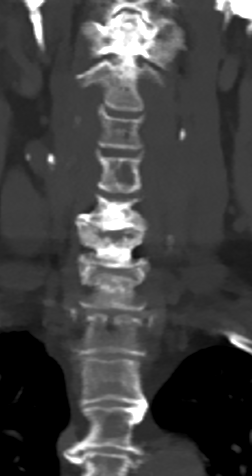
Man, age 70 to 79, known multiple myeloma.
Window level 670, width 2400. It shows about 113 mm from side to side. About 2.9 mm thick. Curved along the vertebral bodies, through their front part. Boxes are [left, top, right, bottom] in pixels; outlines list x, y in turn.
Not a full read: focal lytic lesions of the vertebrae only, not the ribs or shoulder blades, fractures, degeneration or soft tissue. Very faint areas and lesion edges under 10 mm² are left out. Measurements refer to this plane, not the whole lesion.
Spine CT, coronal reformat, monoenergetic 40 keV image; unenhanced low-dose dual-energy scan.
Levels shown: C1 to T4.
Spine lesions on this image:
| Finding | Size | Location |
|---|---|---|
| focal lytic lesion | 13 x 8 mm | [110, 164, 132, 184] |
| focal lytic lesion | 7 x 4 mm | [106, 323, 119, 332] |
| focal lytic lesion | 12 x 10 mm | [102, 415, 126, 436] |
| focal lytic lesion | 8 x 6 mm | [107, 458, 123, 471] |